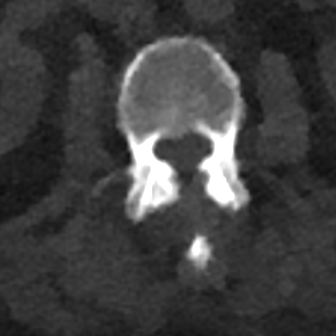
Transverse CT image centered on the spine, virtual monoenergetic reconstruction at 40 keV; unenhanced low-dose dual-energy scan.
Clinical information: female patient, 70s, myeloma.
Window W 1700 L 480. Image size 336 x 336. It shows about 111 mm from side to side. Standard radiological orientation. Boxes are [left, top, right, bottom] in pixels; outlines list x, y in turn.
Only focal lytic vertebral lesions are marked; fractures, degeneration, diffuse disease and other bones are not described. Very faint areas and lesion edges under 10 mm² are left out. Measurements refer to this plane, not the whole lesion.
Region: lumbar spine.
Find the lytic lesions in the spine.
No focal lytic lesion is marked on this image.